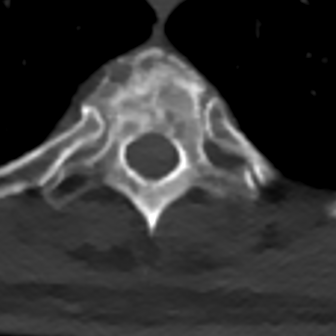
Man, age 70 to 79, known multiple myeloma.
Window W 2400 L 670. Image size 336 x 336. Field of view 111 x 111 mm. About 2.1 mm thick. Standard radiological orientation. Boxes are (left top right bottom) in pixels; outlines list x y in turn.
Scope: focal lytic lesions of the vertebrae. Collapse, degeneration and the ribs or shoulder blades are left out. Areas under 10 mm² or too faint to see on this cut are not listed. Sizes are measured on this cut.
Spine CT, axial close-up, virtual monoenergetic reconstruction at 40 keV; non-contrast, dual-layer spectral CT.
Thoracic spine.
Recorded lesions:
Focal osteolytic lesion, 9 x 6 mm, in 2 parts (size of the first), (109 65 131 82) and (141 56 152 70).
Total: one focal osteolytic lesion.